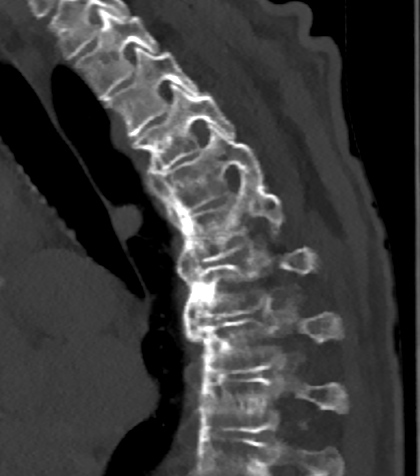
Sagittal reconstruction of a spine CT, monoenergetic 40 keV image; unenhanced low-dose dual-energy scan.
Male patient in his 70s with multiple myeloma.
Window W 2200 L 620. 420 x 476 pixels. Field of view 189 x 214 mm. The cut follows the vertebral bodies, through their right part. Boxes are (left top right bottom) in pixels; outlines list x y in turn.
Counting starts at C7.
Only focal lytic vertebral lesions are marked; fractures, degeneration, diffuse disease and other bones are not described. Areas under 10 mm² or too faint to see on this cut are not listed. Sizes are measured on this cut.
The image shows C7 to T10.
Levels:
C7: (30 0 53 17)
T1: (49 0 129 59)
T2: (76 10 159 98)
T3: (106 47 198 135)
T4: (132 85 235 177)
T5: (152 126 263 218)
T6: (178 173 283 273)
T7: (181 248 318 326)
T8: (186 313 342 378)
T9: (198 374 348 432)
T10: (193 430 343 475)
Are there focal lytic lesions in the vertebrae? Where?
[{"label": "focal osteolytic lesion", "size": "partly visible", "location": "(38 0 44 9)"},
{"label": "focal osteolytic lesion", "size": "0.9 x 0.6 cm", "location": "(100 50 118 63)"},
{"label": "focal osteolytic lesion", "size": "0.5 x 0.2 cm", "location": "(197 217 207 222)"},
{"label": "focal osteolytic lesion", "size": "0.8 x 0.5 cm", "location": "(243 295 257 307)"},
{"label": "focal osteolytic lesion", "size": "0.6 x 0.2 cm", "location": "(215 386 220 397)"}]